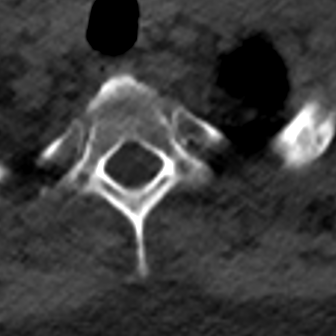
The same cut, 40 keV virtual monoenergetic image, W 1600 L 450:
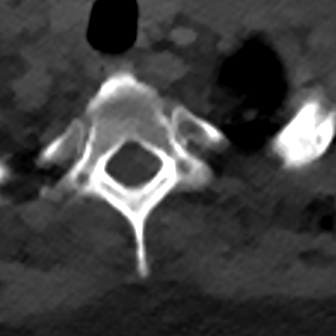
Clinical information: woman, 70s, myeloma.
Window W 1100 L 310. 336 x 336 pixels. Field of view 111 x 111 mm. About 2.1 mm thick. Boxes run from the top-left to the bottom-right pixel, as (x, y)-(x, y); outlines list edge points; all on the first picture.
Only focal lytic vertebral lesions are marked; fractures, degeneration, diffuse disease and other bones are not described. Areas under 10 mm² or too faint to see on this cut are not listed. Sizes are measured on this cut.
First image: spine CT, axial close-up, conventional reconstruction; low-dose technique without contrast.
The slice lies in the cervical and thoracic spine.
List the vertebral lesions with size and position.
No lytic lesion was outlined on this cut.